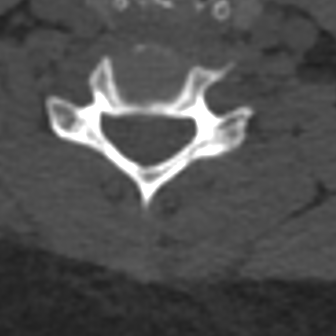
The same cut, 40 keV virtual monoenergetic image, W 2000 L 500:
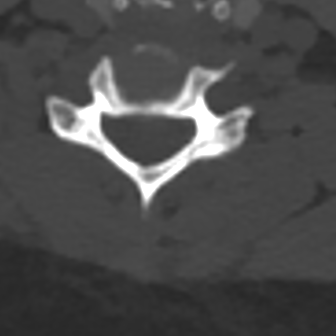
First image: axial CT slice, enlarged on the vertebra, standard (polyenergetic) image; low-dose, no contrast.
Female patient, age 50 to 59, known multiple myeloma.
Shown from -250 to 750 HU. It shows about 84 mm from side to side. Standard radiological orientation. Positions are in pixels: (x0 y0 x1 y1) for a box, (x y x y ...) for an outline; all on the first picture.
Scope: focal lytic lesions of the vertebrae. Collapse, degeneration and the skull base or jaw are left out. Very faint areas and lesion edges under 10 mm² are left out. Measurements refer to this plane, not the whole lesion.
Cervical spine.
Vertebra: (46 60 251 204).
Findings:
No lytic lesion is recorded on this cut.